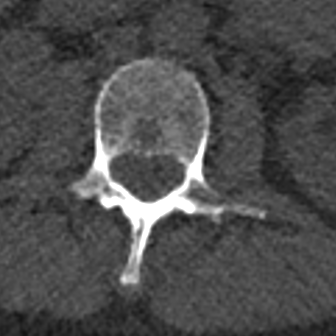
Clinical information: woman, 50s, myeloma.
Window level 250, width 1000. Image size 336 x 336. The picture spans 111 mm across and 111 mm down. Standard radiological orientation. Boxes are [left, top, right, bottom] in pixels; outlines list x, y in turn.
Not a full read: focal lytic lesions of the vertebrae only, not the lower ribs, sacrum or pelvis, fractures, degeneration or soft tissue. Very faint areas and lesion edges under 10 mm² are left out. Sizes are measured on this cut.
Axial CT slice, enlarged on the vertebra, conventional reconstruction; non-contrast, dual-layer spectral CT.
Lumbar spine.
Vertebra: [70, 60, 264, 285].
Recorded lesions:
- 10 x 8 mm focal osteolytic lesion, at [134, 119, 160, 148].